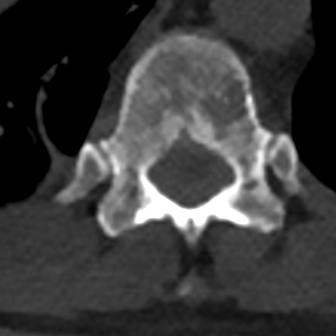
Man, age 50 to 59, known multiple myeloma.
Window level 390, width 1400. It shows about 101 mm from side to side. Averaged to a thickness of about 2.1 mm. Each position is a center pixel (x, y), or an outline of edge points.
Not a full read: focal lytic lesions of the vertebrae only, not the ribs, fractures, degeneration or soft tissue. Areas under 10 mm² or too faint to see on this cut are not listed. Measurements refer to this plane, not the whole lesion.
Spine CT, axial close-up, 40 keV virtual monoenergetic image; unenhanced low-dose dual-energy scan.
Region: thoracic spine.
Level: T12.
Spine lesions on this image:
6 x 3 mm osteolytic lesion, at center (175, 99). 16 x 13 mm osteolytic lesion, outline (226, 73) (230, 79) (237, 79) (242, 85) (245, 94) (245, 113) (239, 120) (234, 119) (219, 127) (207, 114) (207, 109) (200, 105) (198, 98) (213, 96) (217, 101) (226, 103) (229, 100) (224, 95) (227, 89) (224, 81).
Summary: two osteolytic lesions. Largest: 16 x 13 mm.